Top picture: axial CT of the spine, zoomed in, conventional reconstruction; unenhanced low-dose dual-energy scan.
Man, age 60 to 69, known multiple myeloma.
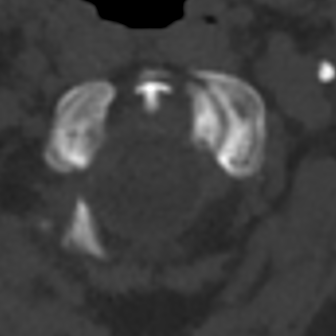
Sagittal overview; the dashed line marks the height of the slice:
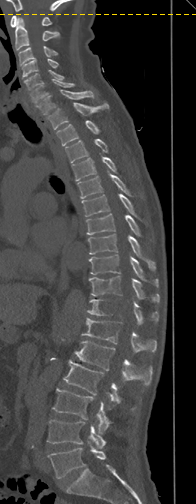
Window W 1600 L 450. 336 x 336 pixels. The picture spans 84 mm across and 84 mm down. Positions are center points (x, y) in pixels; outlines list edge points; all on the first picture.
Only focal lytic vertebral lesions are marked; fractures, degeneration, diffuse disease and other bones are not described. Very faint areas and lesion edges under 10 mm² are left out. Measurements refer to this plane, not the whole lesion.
The slice passes through C1.
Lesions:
No lytic lesion is recorded on this cut.